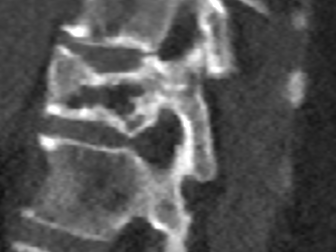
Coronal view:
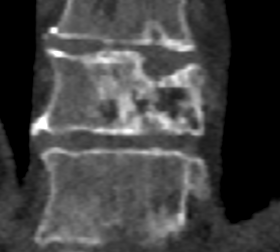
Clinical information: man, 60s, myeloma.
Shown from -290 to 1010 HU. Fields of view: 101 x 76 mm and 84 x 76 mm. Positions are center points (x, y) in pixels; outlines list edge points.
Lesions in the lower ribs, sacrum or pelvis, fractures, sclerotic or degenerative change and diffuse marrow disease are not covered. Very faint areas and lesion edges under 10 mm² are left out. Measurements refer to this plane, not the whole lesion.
Spine CT, one level in sagittal and coronal reformats, standard (polyenergetic) image; non-contrast, dual-layer spectral CT.
Thoracic spine.
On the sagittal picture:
[{"label": "osteolytic lesion", "size": "8 x 6 mm", "location": "center (118, 97)"},
{"label": "osteolytic lesion", "size": "6 x 4 mm", "location": "center (116, 201)"}]
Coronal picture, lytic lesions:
[{"label": "osteolytic lesion", "size": "partly shown", "location": "center (106, 10)"},
{"label": "osteolytic lesion", "size": "5 x 4 mm", "location": "center (108, 110)"},
{"label": "osteolytic lesion", "size": "15 x 8 mm", "location": "outline (171, 89) (178, 89) (183, 94) (175, 106) (190, 113) (197, 124) (195, 128) (188, 123) (186, 115) (172, 115) (170, 109) (162, 107) (162, 91)", "density": "mean about -60 HU"}]
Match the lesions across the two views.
The lesion at center (118, 97) (sagittal) is the one at center (179, 108) (coronal).